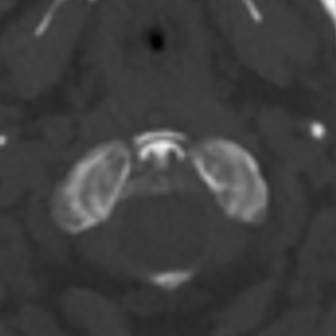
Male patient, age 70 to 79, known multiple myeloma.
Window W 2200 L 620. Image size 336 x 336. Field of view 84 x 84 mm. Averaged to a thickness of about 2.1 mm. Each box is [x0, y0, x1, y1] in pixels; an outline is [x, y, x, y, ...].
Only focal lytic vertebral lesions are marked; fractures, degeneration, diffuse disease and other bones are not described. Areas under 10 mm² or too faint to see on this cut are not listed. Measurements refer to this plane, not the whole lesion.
Spine CT, axial close-up, conventional reconstruction; unenhanced low-dose dual-energy scan.
The slice passes through C1.
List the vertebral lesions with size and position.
No lytic lesion was outlined on this cut.